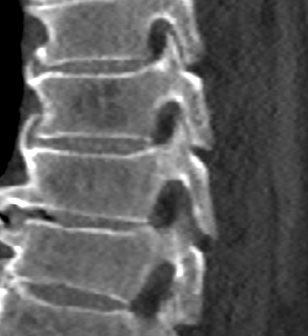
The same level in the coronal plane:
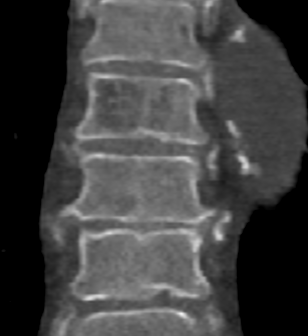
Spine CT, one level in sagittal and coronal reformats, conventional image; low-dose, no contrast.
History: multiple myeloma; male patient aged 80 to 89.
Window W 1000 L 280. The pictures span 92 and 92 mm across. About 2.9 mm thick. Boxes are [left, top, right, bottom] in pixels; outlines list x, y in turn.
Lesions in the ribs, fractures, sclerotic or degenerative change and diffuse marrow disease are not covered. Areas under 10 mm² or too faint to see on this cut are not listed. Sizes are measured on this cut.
Thoracic spine.
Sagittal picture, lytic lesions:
15 mm lytic lesion, in 2 parts (size of the first), outline [112, 82, 117, 84, 118, 91, 108, 98, 100, 95, 97, 98, 97, 109, 86, 107, 78, 112, 73, 107, 73, 102, 77, 98, 83, 98, 93, 86, 101, 90] and outline [106, 102, 112, 102, 120, 108, 119, 112, 125, 118, 122, 123, 109, 125, 103, 122, 109, 112, 105, 108].
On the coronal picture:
14 mm lytic lesion, outline [99, 81, 116, 86, 121, 93, 108, 99, 117, 104, 117, 108, 109, 113, 114, 116, 116, 125, 99, 122, 99, 111, 95, 105].